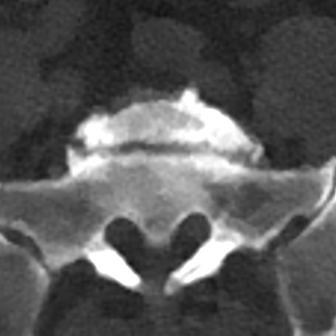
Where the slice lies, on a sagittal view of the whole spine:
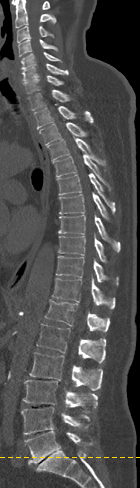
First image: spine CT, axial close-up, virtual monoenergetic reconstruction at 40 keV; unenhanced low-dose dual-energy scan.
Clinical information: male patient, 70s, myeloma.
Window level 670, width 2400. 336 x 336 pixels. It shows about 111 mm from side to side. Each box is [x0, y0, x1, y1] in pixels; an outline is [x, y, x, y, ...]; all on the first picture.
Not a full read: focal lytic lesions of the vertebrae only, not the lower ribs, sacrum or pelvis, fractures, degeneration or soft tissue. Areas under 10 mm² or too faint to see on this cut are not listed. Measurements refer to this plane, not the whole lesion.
Level: L5.
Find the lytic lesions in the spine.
No focal lytic lesion is marked on this image.